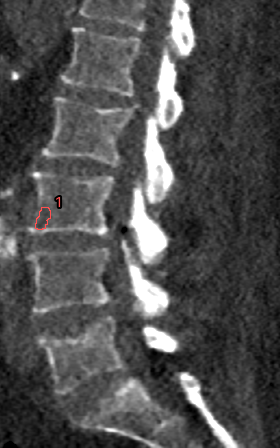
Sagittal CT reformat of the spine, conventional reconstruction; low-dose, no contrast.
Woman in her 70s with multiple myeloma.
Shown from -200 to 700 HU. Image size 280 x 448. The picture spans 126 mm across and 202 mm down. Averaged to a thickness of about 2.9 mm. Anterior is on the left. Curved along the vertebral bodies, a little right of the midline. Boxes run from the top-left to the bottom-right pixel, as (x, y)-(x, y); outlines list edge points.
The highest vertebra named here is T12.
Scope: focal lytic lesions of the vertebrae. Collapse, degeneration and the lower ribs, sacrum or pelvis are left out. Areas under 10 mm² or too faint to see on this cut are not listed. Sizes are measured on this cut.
Levels shown: T12 to L5.
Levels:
T12: (79, 0)-(193, 53)
L1: (61, 28)-(182, 128)
L2: (42, 97)-(173, 203)
L3: (29, 172)-(167, 261)
L4: (29, 244)-(169, 315)
L5: (38, 318)-(175, 393)
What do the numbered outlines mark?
1. Focal osteolytic lesion, 1.0 x 0.5 cm, at (36, 208)-(49, 228).